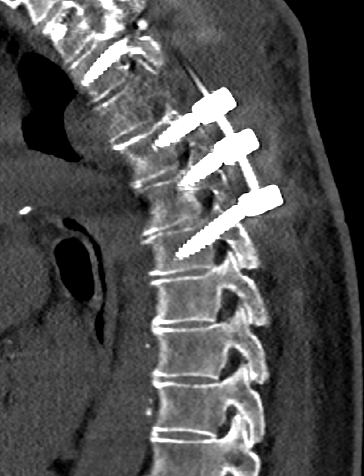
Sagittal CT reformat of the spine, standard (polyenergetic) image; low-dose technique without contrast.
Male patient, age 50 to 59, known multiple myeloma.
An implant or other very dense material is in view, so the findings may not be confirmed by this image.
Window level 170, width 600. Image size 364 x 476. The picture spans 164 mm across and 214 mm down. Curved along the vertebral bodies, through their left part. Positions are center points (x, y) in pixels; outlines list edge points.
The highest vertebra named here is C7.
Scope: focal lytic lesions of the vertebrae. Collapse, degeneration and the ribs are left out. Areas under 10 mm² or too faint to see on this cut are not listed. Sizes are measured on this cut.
Vertebrae in view: C7 to T10.
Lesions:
[{"label": "focal osteolytic lesion", "size": "6 x 4 mm", "location": "center (213, 420)"}]